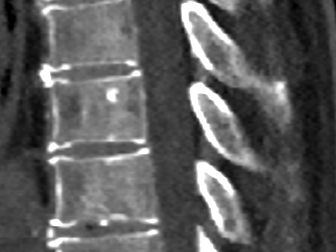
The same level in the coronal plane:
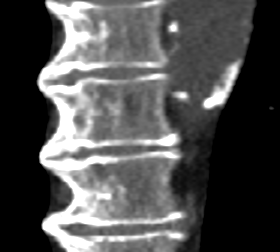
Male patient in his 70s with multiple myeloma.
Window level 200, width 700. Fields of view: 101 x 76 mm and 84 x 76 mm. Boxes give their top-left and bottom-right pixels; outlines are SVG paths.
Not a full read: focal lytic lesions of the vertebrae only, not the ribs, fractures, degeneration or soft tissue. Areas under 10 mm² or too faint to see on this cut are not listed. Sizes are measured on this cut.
Sagittal and coronal CT close-ups of one vertebra, conventional image; low-dose technique without contrast.
The pictures show the thoracic spine.
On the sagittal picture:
0.8 x 0.5 cm focal osteolytic lesion, at x1=62 y1=96 x2=79 y2=121.
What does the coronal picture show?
0.8 x 0.5 cm focal osteolytic lesion, at x1=124 y1=94 x2=140 y2=118.
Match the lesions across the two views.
The lesion at x1=62 y1=96 x2=79 y2=121 (sagittal) is the one at x1=124 y1=94 x2=140 y2=118 (coronal): 5 mm front to back, 5 mm side to side, 8 mm tall.